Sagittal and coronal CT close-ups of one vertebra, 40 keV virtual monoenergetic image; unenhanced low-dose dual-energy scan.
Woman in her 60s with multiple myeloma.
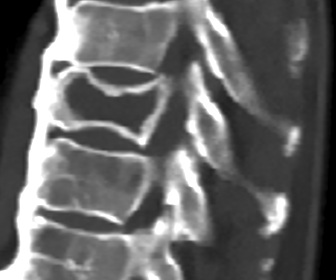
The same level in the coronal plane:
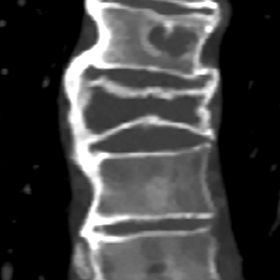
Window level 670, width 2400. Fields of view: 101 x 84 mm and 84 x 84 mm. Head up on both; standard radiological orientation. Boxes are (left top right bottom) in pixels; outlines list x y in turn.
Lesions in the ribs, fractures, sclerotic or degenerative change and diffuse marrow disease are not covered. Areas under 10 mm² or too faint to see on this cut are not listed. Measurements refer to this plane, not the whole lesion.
The pictures show the thoracic spine.
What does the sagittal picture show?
[{"label": "focal lytic lesion", "size": "2.7 x 1.3 cm", "location": "outline (80 78 105 96 141 96 148 91 155 91 156 100 138 131 112 120 85 119 74 112 67 101 67 89)"},
{"label": "focal lytic lesion", "size": "1.0 x 0.7 cm", "location": "(40 229 67 257)"}]
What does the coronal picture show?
[{"label": "focal lytic lesion", "size": "1.5 x 0.9 cm", "location": "(147 27 195 56)"},
{"label": "focal lytic lesion", "size": "3.5 x 1.4 cm", "location": "outline (92 87 101 87 119 99 170 101 176 97 199 97 192 111 198 120 193 123 178 122 157 112 147 112 99 132 85 124 84 110 91 103)"}]
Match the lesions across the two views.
Sagittal (67 78 156 131) matches coronal (84 87 199 132); AP 27 mm, transverse 35 mm, craniocaudal 16 mm.